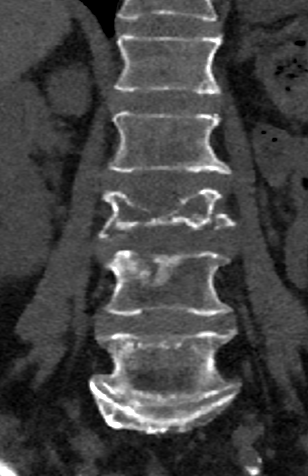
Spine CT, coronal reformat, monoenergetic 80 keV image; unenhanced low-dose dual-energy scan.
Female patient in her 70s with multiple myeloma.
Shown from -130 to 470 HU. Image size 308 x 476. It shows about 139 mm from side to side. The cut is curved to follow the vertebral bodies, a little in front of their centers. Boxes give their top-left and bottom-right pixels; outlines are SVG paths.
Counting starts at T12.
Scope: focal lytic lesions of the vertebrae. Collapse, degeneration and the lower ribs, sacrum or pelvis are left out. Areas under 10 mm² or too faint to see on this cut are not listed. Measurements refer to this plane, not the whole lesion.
Levels shown: T12 to L5.
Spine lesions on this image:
| Label | Size on this cut | Position |
|---|---|---|
| focal lytic lesion | 3.6 x 1.3 cm | seen as 3 separate areas, of which the first was measured, outline M154 190H195V192L180 197L176 202L175 209H167L165 206L160 215L156 216L152 214L150 219L145 215L138 220L121 216L123 210L116 201L117 197L119 202L150 213L151 206H147V198Z, x1=178 y1=196 x2=206 y2=215 and x1=111 y1=225 x2=130 y2=238 |
| focal lytic lesion | 1.8 x 1.0 cm | x1=171 y1=258 x2=202 y2=284 |